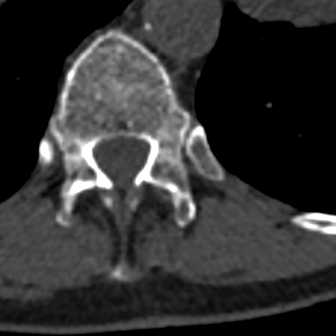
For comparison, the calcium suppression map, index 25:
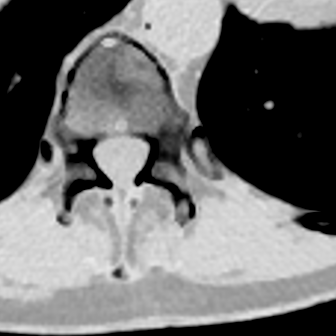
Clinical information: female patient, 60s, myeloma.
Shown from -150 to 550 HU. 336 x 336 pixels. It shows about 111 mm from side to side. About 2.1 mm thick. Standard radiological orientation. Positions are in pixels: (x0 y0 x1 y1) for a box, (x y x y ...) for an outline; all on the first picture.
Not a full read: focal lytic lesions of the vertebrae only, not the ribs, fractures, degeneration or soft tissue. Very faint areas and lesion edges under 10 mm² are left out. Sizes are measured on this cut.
Top picture: transverse CT image centered on the spine, conventional reconstruction; non-contrast, dual-layer spectral CT.
Region: thoracic spine.
The vertebra's cross-section is at (48 32 194 224).
Lesions:
[{"label": "focal osteolytic lesion", "size": "5 x 3 mm", "location": "(101 38 114 46)"}]